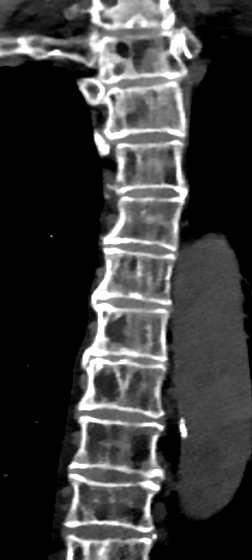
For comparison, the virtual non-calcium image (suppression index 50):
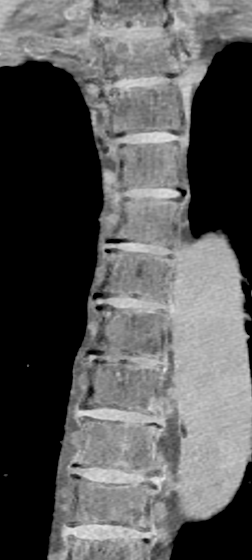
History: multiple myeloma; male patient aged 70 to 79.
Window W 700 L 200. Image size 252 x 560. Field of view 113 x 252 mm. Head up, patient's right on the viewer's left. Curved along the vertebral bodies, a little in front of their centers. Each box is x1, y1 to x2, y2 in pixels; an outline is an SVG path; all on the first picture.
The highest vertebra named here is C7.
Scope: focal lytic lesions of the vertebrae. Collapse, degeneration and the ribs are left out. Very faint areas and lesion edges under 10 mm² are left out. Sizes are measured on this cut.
First image: coronal reconstruction of a spine CT, 40 keV virtual monoenergetic image; low-dose, no contrast.
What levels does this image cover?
Levels shown: C7 to T10.
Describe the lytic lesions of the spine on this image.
7 mm focal lytic lesion, at x1=98 y1=10 x2=110 y2=23.
Partly shown focal lytic lesion, at x1=101 y1=0 x2=117 y2=6.
5 mm focal lytic lesion, at x1=113 y1=63 x2=123 y2=74.
16 mm focal lytic lesion, at x1=116 y1=40 x2=149 y2=68.
8 mm focal lytic lesion, at x1=167 y1=55 x2=178 y2=69.
14 mm focal lytic lesion, at x1=126 y1=97 x2=147 y2=125.
14 mm focal lytic lesion, at x1=123 y1=151 x2=136 y2=182.
16 mm focal lytic lesion, at x1=164 y1=149 x2=175 y2=184.
14 mm focal lytic lesion, in 3 parts (size of the first), outline M138 213L141 216V220L151 226L148 234L138 237L123 235L124 231L132 226Z, x1=146 y1=202 x2=175 y2=219 and x1=157 y1=225 x2=167 y2=238.
12 mm focal lytic lesion, in 2 parts (size of the first), x1=153 y1=265 x2=165 y2=291 and x1=129 y1=258 x2=136 y2=272.
14 mm focal lytic lesion, at x1=105 y1=317 x2=125 y2=343.
15 mm focal lytic lesion, in 2 parts (size of the first), x1=94 y1=371 x2=119 y2=401 and x1=129 y1=372 x2=149 y2=408.
19 mm focal lytic lesion, in 2 parts (size of the first), x1=86 y1=422 x2=115 y2=461 and x1=131 y1=435 x2=149 y2=469.
17 mm focal lytic lesion, in 3 parts (size of the first), outline M138 488L145 493V498L143 503L139 506L143 514L138 523L135 524L125 517L116 516V506L124 505L130 508L135 507V499L139 493Z, x1=77 y1=484 x2=93 y2=520 and x1=94 y1=502 x2=113 y2=519.
Partly shown focal lytic lesion, at x1=74 y1=547 x2=82 y2=559.
Partly shown focal lytic lesion, at x1=113 y1=550 x2=127 y2=559.